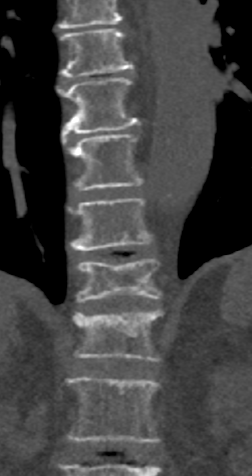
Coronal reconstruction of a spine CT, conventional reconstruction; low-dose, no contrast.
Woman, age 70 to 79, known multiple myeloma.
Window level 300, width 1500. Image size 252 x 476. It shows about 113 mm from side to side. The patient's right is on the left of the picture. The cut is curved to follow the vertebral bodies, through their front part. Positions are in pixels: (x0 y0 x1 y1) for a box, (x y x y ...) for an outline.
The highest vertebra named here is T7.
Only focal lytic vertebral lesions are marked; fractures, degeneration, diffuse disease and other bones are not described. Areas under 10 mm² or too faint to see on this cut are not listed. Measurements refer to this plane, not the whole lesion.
Levels shown: T7 to L3.
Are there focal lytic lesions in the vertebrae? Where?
14 by 8 mm lytic lesion, at (84 83 113 102).
14 by 8 mm lytic lesion, at (88 109 117 125).
13 by 8 mm lytic lesion, at (96 141 115 169).
8 by 7 mm lytic lesion, at (126 338 142 352).